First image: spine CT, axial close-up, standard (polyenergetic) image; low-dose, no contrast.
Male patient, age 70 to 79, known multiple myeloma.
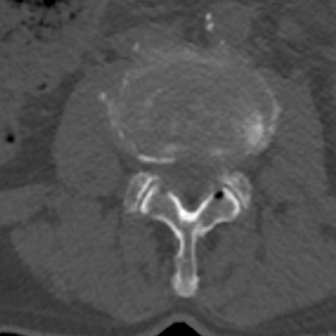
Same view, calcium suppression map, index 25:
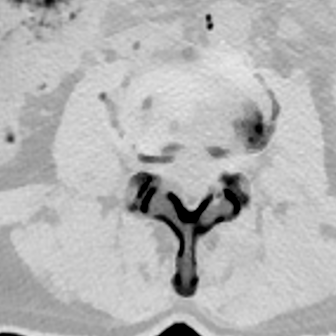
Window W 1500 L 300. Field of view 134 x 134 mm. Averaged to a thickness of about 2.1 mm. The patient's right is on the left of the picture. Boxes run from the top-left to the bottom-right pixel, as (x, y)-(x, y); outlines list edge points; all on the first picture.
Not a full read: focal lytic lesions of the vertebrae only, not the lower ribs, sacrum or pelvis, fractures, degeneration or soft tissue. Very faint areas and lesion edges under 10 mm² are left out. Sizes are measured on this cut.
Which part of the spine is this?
Lumbar spine.
The vertebra's cross-section is at (140, 123)-(262, 296).
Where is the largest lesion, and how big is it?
No lytic lesion was outlined on this cut.